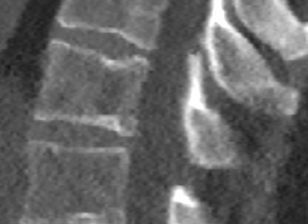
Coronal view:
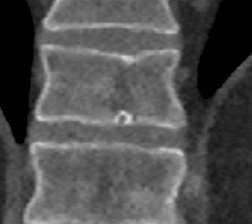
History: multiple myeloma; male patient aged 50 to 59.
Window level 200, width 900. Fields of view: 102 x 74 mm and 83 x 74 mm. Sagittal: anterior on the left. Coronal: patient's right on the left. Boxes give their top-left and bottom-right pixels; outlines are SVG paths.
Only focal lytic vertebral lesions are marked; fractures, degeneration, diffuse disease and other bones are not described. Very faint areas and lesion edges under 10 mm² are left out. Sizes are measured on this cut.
Two enlarged CT reformats of a vertebra, sagittal then coronal, virtual monoenergetic reconstruction at 80 keV; low-dose technique without contrast.
The pictures show the thoracic spine.
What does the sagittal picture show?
Lytic lesion, 1.1 x 0.7 cm, at x1=96 y1=82 x2=119 y2=114.
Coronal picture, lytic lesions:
- Lytic lesion, 1.3 x 0.7 cm, at x1=112 y1=74 x2=132 y2=111.
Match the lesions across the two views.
Sagittal x1=96 y1=82 x2=119 y2=114 matches coronal x1=112 y1=74 x2=132 y2=111; AP 8 mm, transverse 7 mm, craniocaudal 12 mm.